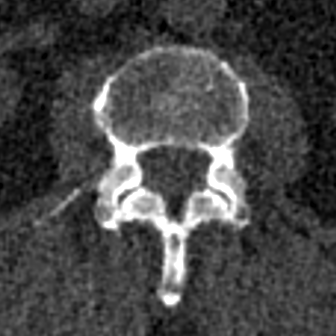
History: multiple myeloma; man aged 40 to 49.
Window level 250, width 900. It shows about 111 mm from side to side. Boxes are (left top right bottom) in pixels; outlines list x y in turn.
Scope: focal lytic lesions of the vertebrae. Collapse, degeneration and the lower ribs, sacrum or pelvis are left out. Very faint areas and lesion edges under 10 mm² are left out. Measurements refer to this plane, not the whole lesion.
Transverse CT image centered on the spine, standard (polyenergetic) image; unenhanced low-dose dual-energy scan.
The slice lies in the lumbar spine.
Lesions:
No lytic lesion is recorded on this cut.